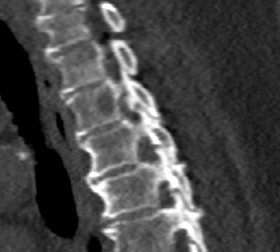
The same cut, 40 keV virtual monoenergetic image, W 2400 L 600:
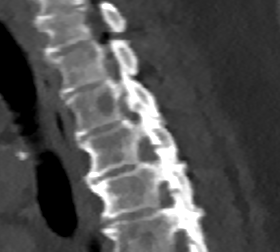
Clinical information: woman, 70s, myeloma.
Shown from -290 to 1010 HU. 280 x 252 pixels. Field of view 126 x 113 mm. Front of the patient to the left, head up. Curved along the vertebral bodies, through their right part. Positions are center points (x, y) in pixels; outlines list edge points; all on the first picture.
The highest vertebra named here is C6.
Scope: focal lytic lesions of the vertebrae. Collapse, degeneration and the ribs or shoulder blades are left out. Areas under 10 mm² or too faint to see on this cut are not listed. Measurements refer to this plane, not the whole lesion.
First image: sagittal reconstruction of a spine CT, conventional image; low-dose, no contrast.
Levels shown: C6 to T5.
Recorded lesions:
| Finding | Size | Location |
|---|---|---|
| focal lytic lesion | 10 mm | center (105, 103) |
| focal lytic lesion | 18 mm | outline (121, 129) (126, 129) (129, 132) (121, 138) (120, 147) (113, 147) (110, 149) (110, 152) (106, 152) (103, 148) (94, 147) (94, 145) (100, 141) (98, 138) (114, 136) (115, 133) |
| focal lytic lesion | 7 mm | center (137, 190) |
| focal lytic lesion | partly visible | center (123, 243) |
| focal lytic lesion | 8 mm | seen as 2 separate areas, of which the first was measured, center (146, 238) and center (133, 232) |